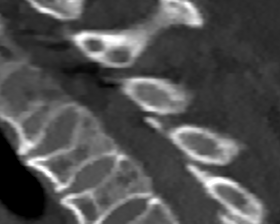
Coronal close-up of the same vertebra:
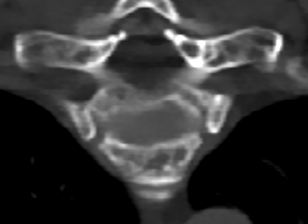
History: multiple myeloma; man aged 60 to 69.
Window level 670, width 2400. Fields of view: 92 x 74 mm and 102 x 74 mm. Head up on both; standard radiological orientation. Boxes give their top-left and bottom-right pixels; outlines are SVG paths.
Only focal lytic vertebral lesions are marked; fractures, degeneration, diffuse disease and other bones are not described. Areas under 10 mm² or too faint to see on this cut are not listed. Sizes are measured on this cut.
Sagittal and coronal CT close-ups of one vertebra, 40 keV virtual monoenergetic image; low-dose technique without contrast.
Region: cervical and thoracic spine.
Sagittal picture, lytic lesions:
0.7 x 0.5 cm osteolytic lesion, at x1=52 y1=159 x2=71 y2=174.
0.5 x 0.4 cm osteolytic lesion, at x1=75 y1=145 x2=86 y2=159.
0.9 x 0.4 cm osteolytic lesion, at x1=76 y1=199 x2=95 y2=219.
0.4 x 0.3 cm osteolytic lesion, at x1=117 y1=174 x2=128 y2=185.
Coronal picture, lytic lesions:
0.9 x 0.4 cm osteolytic lesion, at x1=144 y1=153 x2=169 y2=168.
0.5 x 0.4 cm osteolytic lesion, at x1=173 y1=148 x2=184 y2=161.
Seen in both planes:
The lesion at x1=52 y1=159 x2=71 y2=174 (sagittal) is the one at x1=144 y1=153 x2=169 y2=168 (coronal).